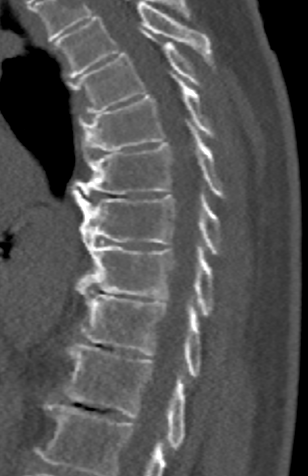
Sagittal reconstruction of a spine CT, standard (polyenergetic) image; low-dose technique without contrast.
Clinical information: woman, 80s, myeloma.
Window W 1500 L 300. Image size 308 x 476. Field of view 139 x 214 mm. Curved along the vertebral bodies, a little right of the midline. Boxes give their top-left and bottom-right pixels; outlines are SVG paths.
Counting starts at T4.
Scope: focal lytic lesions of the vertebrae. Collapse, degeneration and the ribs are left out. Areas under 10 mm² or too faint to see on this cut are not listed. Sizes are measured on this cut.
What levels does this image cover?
Levels shown: T4 to L1.
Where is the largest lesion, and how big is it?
- Partly shown focal osteolytic lesion, at x1=58 y1=0 x2=81 y2=8.